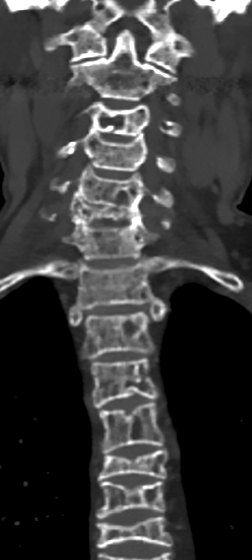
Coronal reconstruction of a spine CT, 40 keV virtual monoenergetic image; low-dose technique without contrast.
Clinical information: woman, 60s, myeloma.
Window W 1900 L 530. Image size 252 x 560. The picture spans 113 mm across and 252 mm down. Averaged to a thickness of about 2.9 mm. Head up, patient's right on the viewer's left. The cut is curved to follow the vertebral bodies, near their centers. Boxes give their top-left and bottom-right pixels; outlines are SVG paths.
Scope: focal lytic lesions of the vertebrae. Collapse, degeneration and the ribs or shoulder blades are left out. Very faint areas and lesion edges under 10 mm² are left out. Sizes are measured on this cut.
The image shows C1 to T8.
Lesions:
- Focal osteolytic lesion, 9 by 7 mm, seen as 2 separate areas, of which the first was measured, x1=108 y1=74 x2=127 y2=88 and x1=115 y1=54 x2=130 y2=68.
- Focal osteolytic lesion, 11 by 5 mm, at x1=100 y1=116 x2=123 y2=127.
- Focal osteolytic lesion, 7 by 6 mm, at x1=113 y1=191 x2=127 y2=204.
- Focal osteolytic lesion, 9 by 6 mm, at x1=99 y1=241 x2=118 y2=253.
- Focal osteolytic lesion, 7 by 3 mm, at x1=87 y1=337 x2=94 y2=352.
- Focal osteolytic lesion, 7 by 6 mm, at x1=124 y1=321 x2=138 y2=335.
- Focal osteolytic lesion, 12 by 10 mm, seen as 2 separate areas, of which the first was measured, x1=126 y1=366 x2=149 y2=389 and x1=100 y1=380 x2=112 y2=389.
- Focal osteolytic lesion, 15 by 8 mm, seen as 2 separate areas, of which the first was measured, outline M143 409L149 410L148 420L150 424L146 421H142L140 423L142 426L140 434L142 437L133 438L131 433L134 418L137 417L142 420Z and x1=108 y1=416 x2=114 y2=427.
- Focal osteolytic lesion, 8 by 3 mm, at x1=153 y1=456 x2=163 y2=472.
- Focal osteolytic lesion, 8 by 6 mm, seen as 2 separate areas, of which the first was measured, x1=111 y1=490 x2=124 y2=508 and x1=145 y1=490 x2=155 y2=500.
- Focal osteolytic lesion, 5 by 3 mm, at x1=108 y1=530 x2=118 y2=538.